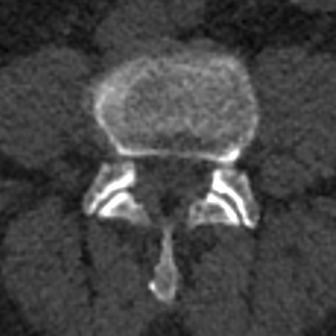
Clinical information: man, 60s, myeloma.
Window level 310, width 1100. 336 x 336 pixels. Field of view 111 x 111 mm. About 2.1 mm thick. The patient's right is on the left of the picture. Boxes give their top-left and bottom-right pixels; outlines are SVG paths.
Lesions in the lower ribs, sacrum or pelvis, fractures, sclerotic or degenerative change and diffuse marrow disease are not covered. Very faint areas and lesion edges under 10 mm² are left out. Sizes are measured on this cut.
Spine CT, axial close-up, standard (polyenergetic) image; low-dose technique without contrast.
The slice lies in the lumbar spine.
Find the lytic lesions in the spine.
No lytic lesion was outlined on this cut.